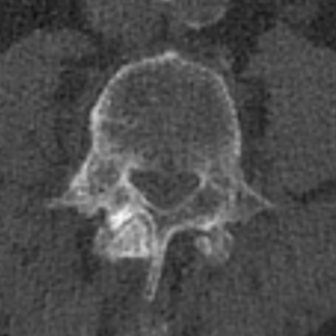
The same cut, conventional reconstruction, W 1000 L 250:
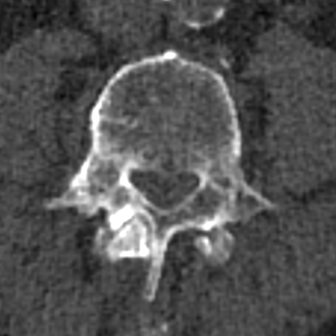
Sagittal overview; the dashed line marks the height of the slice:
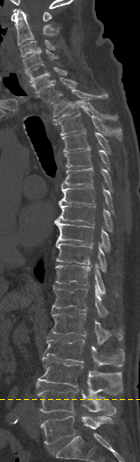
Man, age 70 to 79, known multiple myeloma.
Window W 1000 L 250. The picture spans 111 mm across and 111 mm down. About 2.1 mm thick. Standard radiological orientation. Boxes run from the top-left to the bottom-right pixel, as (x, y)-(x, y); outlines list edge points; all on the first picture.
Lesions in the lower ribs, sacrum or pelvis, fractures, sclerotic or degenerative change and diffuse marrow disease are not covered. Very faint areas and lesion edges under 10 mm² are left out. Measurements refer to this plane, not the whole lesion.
Top picture: axial CT slice, enlarged on the vertebra, monoenergetic 120 keV image; low-dose, no contrast.
Levels in the slice: L3 and L4.
L4 lies at (47, 50)-(275, 300).
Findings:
No lytic lesion was outlined on this cut.